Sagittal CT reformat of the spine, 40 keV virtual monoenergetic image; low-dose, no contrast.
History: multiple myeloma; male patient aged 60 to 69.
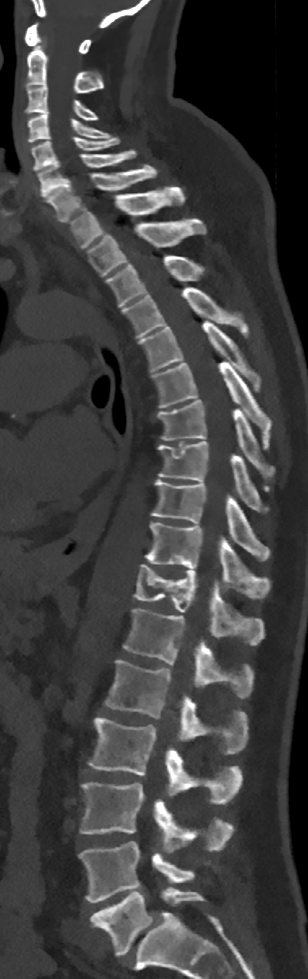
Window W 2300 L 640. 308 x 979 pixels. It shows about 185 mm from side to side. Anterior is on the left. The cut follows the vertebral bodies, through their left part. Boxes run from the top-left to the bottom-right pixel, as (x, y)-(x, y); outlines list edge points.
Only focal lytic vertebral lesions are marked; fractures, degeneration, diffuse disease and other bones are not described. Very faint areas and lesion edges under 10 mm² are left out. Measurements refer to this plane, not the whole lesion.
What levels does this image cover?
Levels shown: C1 to L5.
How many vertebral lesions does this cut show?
Three lytic lesions.
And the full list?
1.0 x 0.4 cm lytic lesion, at (175, 492)-(181, 508).
1.4 x 0.8 cm lytic lesion, at (142, 580)-(162, 596).
0.6 x 0.4 cm lytic lesion, at (123, 697)-(130, 706).